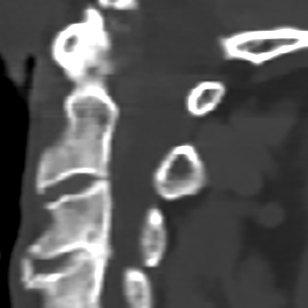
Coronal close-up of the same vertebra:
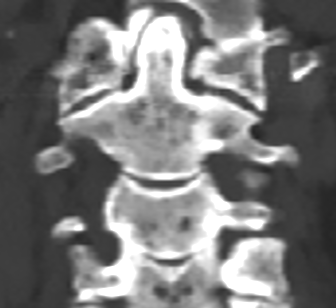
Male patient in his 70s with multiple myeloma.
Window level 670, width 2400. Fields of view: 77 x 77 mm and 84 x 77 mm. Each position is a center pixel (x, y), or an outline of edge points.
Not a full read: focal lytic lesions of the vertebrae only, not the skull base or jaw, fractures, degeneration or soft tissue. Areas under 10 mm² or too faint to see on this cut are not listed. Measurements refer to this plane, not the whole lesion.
Spine CT, one level in sagittal and coronal reformats, virtual monoenergetic reconstruction at 40 keV; unenhanced low-dose dual-energy scan.
Region: cervical spine.
Centered on C2. Also in view: C1, C3 and C4.
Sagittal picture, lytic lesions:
No lytic lesion is recorded on this cut.
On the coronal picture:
No lytic lesion is recorded on this cut.